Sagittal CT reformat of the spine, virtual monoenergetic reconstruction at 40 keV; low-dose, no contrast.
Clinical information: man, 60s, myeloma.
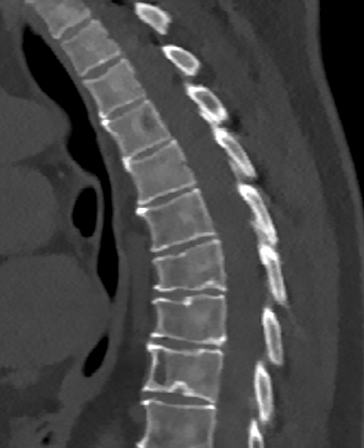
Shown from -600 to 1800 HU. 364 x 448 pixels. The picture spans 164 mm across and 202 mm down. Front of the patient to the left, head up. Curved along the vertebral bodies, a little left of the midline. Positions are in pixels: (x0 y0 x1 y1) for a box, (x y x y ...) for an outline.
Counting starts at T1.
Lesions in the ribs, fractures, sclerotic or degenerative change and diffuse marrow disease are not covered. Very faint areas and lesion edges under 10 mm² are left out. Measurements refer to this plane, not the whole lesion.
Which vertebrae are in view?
Vertebrae in view: T1 to T10.
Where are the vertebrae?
T1: (36 0 89 38)
T2: (62 3 169 75)
T3: (84 46 199 117)
T4: (102 84 226 162)
T5: (125 122 254 203)
T6: (138 172 276 250)
T7: (153 227 287 306)
T8: (152 296 282 363)
T9: (143 343 271 422)
T10: (138 400 263 447)
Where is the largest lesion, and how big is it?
14 x 5 mm focal lytic lesion, at (155 353 165 384).
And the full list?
- 7 x 5 mm focal lytic lesion, at (142 117 154 131).
- 14 x 5 mm focal lytic lesion, at (155 353 165 384).